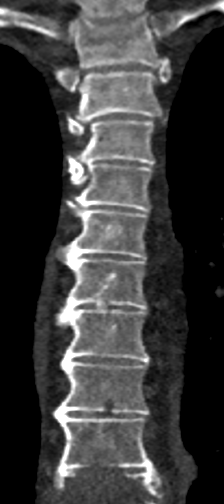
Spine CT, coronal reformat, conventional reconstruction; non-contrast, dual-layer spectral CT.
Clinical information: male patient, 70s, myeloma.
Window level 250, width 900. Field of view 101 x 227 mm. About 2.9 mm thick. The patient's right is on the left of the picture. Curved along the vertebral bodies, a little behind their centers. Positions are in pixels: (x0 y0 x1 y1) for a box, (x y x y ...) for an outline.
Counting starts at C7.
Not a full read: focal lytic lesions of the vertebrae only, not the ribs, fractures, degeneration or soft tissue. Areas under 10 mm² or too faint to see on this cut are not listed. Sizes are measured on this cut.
Vertebrae in view: C7 to T10.
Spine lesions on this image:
[{"label": "lytic lesion", "size": "partly visible", "location": "outline (65 477 126 477 139 483 150 497 145 499 144 503 63 503 58 499 58 495 64 490)"}]